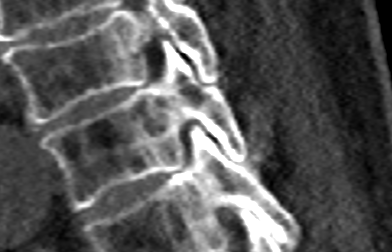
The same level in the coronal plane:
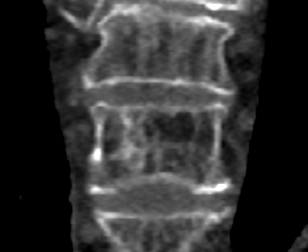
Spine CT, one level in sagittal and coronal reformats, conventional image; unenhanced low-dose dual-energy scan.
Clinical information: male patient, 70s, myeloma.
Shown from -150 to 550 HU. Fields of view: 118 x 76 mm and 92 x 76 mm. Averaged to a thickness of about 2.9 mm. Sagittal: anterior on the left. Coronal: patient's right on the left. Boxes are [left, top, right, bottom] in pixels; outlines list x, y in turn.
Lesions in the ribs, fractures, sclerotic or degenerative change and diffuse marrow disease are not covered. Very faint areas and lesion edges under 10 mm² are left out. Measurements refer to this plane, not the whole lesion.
The pictures show the thoracic spine.
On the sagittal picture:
Partly shown osteolytic lesion, at [6, 0, 25, 22]. 22 x 14 mm osteolytic lesion, outline [80, 45, 87, 49, 90, 59, 97, 66, 98, 83, 73, 94, 53, 86, 48, 90, 51, 104, 44, 106, 32, 88, 32, 78, 26, 73, 26, 68, 32, 66, 45, 71, 48, 76, 45, 83, 50, 85, 60, 75, 71, 75, 74, 70, 72, 60, 75, 50]; mean about -10 HU. 22 x 17 mm osteolytic lesion, in 2 parts (size of the first), outline [99, 119, 107, 120, 119, 134, 119, 141, 113, 148, 113, 153, 122, 160, 122, 169, 112, 174, 100, 175, 93, 189, 86, 190, 84, 178, 65, 155, 62, 140, 72, 135, 80, 144, 80, 166, 83, 169, 94, 168, 107, 153, 106, 149, 93, 145, 88, 135, 88, 126] and [130, 155, 143, 169]; mean about -30 HU. 11 x 6 mm osteolytic lesion, outline [141, 99, 145, 100, 145, 114, 155, 121, 153, 134, 147, 130, 140, 118, 132, 115, 134, 105]. Osteolytic lesion, partly shown, in 2 parts, [110, 221, 171, 251] and [169, 203, 184, 240]; mean about -30 HU.
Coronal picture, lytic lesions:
10 x 5 mm osteolytic lesion, at [117, 36, 136, 68]. Osteolytic lesion, 12 x 5 mm, at [186, 37, 204, 75]. Osteolytic lesion, 12 x 5 mm, in 2 parts (size of the first), [104, 115, 119, 153] and [107, 161, 129, 177]; mean about 10 HU. 26 x 20 mm osteolytic lesion, at [144, 112, 214, 180]; mean about -30 HU.
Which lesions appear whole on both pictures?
The lesion at [26, 45, 99, 106] (sagittal) is the one at [186, 37, 204, 75] (coronal): 22 mm front to back, 6 mm side to side, 18 mm tall.